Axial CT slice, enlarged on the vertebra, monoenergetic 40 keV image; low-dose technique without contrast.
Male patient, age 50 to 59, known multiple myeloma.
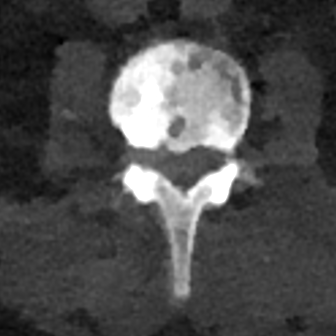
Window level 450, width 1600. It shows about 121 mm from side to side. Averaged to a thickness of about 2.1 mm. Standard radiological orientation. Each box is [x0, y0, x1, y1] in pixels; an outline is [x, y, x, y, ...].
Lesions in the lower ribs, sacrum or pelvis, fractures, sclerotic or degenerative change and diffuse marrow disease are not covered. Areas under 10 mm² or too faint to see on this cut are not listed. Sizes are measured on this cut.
Region: lumbar spine.
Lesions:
| Label | Size on this cut | Position |
|---|---|---|
| lytic lesion | 8 x 5 mm | [169, 118, 184, 136] |
| lytic lesion | 5 x 4 mm | [188, 56, 202, 68] |
| lytic lesion | 16 x 5 mm | outline [222, 61, 226, 61, 228, 73, 232, 77, 238, 78, 241, 102, 234, 100, 231, 94, 231, 81, 221, 76, 220, 70, 215, 67] |